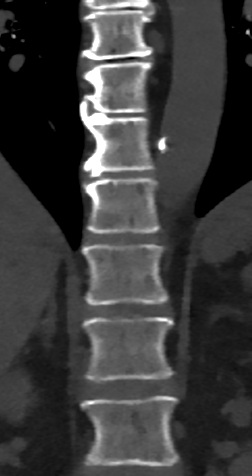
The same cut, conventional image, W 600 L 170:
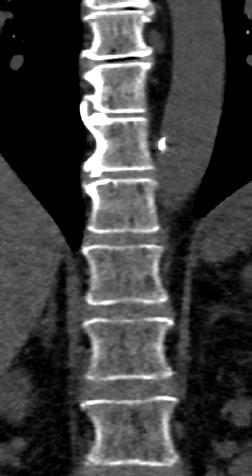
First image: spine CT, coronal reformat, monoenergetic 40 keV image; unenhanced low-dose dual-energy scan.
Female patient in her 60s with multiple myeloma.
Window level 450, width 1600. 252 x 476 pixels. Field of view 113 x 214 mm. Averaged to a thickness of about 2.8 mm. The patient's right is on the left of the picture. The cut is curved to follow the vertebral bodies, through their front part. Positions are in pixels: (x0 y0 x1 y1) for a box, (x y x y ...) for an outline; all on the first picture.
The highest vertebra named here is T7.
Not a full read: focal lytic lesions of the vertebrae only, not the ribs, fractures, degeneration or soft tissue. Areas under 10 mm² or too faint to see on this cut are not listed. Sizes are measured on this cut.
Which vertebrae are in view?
Vertebrae in view: T7 to L2.
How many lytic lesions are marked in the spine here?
Two focal lytic lesions.
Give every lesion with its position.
- 6 mm focal lytic lesion, at (110 127 121 135).
- 11 mm focal lytic lesion, at (132 412 146 435).